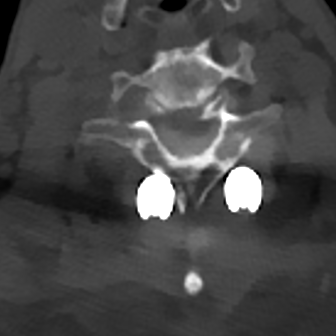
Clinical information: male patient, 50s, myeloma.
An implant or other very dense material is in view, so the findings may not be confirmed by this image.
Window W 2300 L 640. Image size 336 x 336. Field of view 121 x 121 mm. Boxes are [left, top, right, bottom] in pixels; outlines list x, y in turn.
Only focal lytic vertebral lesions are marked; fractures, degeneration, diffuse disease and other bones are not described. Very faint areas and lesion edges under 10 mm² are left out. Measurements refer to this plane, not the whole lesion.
Axial CT of the spine, zoomed in, monoenergetic 40 keV image; unenhanced low-dose dual-energy scan.
Region: cervical spine.
Levels in the slice: C6 and C7.
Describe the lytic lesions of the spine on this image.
No lytic lesion is recorded on this cut.